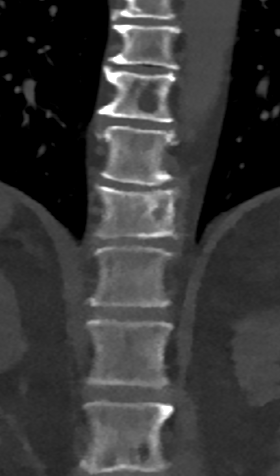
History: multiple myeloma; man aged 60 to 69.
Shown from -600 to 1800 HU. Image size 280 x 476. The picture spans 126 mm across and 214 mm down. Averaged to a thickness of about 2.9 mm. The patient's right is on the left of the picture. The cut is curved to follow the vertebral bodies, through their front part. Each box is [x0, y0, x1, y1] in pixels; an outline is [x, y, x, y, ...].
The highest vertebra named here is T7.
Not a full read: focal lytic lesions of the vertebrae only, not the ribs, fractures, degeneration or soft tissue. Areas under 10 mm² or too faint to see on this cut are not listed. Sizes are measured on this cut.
Coronal CT reformat of the spine, 40 keV virtual monoenergetic image; low-dose technique without contrast.
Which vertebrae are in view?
Vertebrae in view: T7 to L2.
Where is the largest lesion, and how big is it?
15 x 10 mm focal lytic lesion, in 2 parts (size of the first), [136, 81, 157, 111] and [128, 80, 140, 97].
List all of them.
15 x 10 mm focal lytic lesion, in 2 parts (size of the first), [136, 81, 157, 111] and [128, 80, 140, 97].
6 x 4 mm focal lytic lesion, at [154, 209, 163, 219].
5 x 2 mm focal lytic lesion, at [108, 257, 113, 268].
10 x 7 mm focal lytic lesion, at [134, 443, 148, 463].